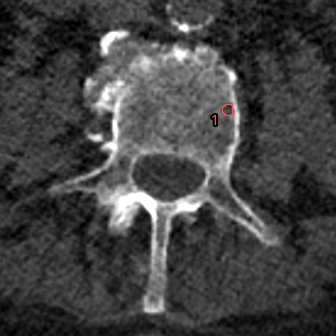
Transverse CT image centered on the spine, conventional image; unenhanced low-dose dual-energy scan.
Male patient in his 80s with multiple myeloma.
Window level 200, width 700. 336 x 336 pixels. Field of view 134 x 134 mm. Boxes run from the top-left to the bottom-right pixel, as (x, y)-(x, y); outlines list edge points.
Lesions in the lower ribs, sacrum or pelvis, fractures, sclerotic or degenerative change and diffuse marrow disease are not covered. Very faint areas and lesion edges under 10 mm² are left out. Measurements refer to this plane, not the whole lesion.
Lumbar spine.
The vertebra's cross-section is at (52, 45)-(277, 312).
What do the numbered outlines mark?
1. 4 mm focal osteolytic lesion, at (223, 105)-(231, 114).